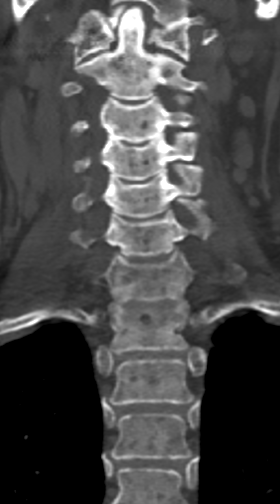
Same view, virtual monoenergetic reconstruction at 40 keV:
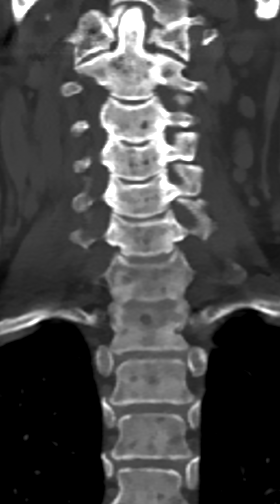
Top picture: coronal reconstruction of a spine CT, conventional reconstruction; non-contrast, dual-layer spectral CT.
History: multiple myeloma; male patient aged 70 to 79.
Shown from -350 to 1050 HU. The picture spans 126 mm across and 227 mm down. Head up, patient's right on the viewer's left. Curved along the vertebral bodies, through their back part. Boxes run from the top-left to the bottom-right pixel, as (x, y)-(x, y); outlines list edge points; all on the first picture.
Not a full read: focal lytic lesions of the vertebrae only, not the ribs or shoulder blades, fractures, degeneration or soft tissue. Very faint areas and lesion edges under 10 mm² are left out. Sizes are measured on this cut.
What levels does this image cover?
Levels shown: C1 to T4.
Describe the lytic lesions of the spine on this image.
- Osteolytic lesion, 6 x 4 mm, at (124, 269)-(133, 280).
- Osteolytic lesion, 5 x 4 mm, at (140, 315)-(150, 323).
- Osteolytic lesion, 5 x 3 mm, at (171, 435)-(181, 444).